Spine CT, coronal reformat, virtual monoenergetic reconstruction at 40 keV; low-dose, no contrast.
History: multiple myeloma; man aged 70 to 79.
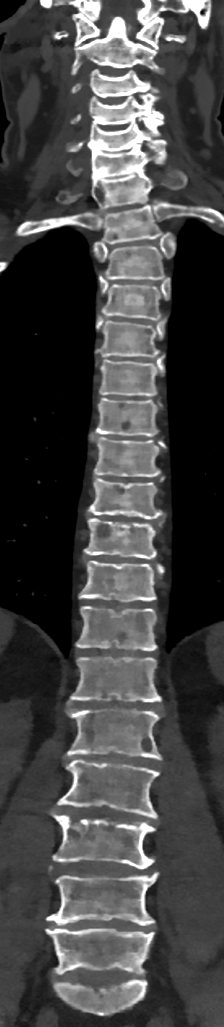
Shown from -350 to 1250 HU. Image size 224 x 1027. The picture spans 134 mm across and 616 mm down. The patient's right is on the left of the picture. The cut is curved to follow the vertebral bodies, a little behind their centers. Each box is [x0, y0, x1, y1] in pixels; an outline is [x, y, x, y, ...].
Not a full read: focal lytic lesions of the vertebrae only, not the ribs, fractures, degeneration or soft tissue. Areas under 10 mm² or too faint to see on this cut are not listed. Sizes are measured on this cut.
Vertebrae in view: C1 to L5.
Recorded lesions:
Focal lytic lesion, 1.2 x 0.6 cm, at [95, 181, 104, 200].
Focal lytic lesion, 0.5 x 0.3 cm, at [144, 329, 151, 333].
Focal lytic lesion, 0.7 x 0.5 cm, at [122, 420, 130, 430].
Focal lytic lesion, 0.7 x 0.4 cm, at [116, 485, 124, 493].
Focal lytic lesion, 0.9 x 0.7 cm, at [97, 524, 111, 535].
Focal lytic lesion, 0.5 x 0.4 cm, at [119, 633, 125, 640].
Focal lytic lesion, 0.9 x 0.5 cm, at [86, 729, 93, 743].
Focal lytic lesion, 1.0 x 0.6 cm, at [141, 735, 151, 751].
Focal lytic lesion, 0.8 x 0.5 cm, at [68, 829, 79, 838].